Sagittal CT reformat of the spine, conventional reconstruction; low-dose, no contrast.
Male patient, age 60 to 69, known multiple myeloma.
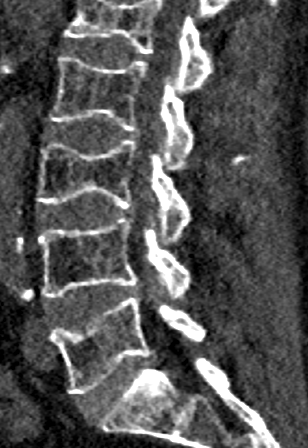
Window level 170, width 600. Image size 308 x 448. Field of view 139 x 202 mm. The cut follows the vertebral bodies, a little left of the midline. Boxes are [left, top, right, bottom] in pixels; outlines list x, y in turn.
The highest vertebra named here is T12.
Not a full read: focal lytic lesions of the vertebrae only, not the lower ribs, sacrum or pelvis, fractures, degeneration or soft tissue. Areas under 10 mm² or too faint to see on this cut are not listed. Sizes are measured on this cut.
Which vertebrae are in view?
Levels shown: T12 to L5.
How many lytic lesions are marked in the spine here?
Six lytic lesions.
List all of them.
8 x 5 mm lytic lesion, in 2 parts (size of the first), [119, 12, 131, 28] and [88, 13, 96, 20].
5 x 3 mm lytic lesion, at [138, 36, 146, 44].
10 x 6 mm lytic lesion, in 2 parts (size of the first), [114, 102, 128, 120] and [109, 78, 122, 93].
22 x 14 mm lytic lesion, in 2 parts (size of the first), [87, 153, 128, 188] and [45, 159, 68, 195].
22 x 18 mm lytic lesion, in 2 parts (size of the first), outline [62, 238, 75, 240, 74, 253, 83, 260, 83, 265, 89, 267, 89, 269, 84, 277, 69, 281, 65, 285, 58, 285, 50, 274, 49, 243] and [108, 230, 120, 242].
18 x 14 mm lytic lesion, at [66, 338, 98, 378].